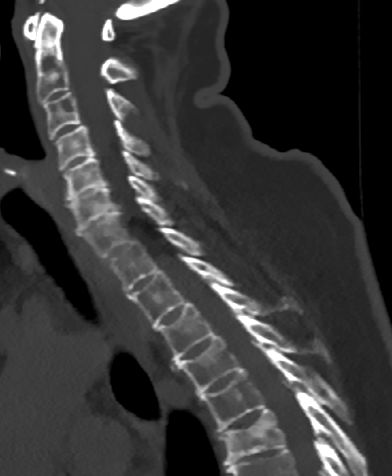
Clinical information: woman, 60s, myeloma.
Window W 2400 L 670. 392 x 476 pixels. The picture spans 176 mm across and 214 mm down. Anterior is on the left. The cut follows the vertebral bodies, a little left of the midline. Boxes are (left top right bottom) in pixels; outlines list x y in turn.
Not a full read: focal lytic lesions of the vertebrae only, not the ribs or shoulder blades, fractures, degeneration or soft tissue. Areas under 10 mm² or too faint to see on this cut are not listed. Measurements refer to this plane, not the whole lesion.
Sagittal CT reformat of the spine, virtual monoenergetic reconstruction at 40 keV; non-contrast, dual-layer spectral CT.
The image shows C1 to T7.
Levels:
C1: (24 14 113 41)
C2: (35 14 136 103)
C3: (44 90 134 138)
C4: (55 120 147 168)
C5: (63 150 154 199)
C6: (68 176 158 231)
C7: (80 198 172 257)
T1: (110 227 202 289)
T2: (128 256 231 327)
T3: (158 283 290 360)
T4: (176 314 327 393)
T5: (199 347 347 431)
T6: (222 388 368 475)
T7: (227 439 347 475)
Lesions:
8 x 6 mm osteolytic lesion, at (41 56 55 71). Osteolytic lesion, 6 x 4 mm, at (61 100 72 111). 6 x 4 mm osteolytic lesion, at (80 207 89 218). Osteolytic lesion, 13 x 5 mm, at (140 293 158 318). Osteolytic lesion, 10 x 7 mm, at (169 332 188 350). 11 x 6 mm osteolytic lesion, at (188 363 207 382). Osteolytic lesion, 11 x 6 mm, at (213 397 230 419). 5 x 4 mm osteolytic lesion, at (246 373 255 381).
Total: eight osteolytic lesions. Largest: 13 x 5 mm.